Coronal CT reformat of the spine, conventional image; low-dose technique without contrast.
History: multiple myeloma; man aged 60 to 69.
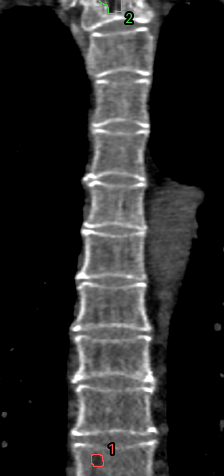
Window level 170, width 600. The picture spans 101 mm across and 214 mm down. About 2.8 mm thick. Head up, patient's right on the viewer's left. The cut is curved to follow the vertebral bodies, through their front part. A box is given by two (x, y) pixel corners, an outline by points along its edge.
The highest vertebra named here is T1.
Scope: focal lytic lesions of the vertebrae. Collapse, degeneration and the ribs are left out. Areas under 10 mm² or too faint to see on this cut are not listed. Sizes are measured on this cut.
Levels shown: T1 to T10.
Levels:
T1: (79, 0)-(153, 29); T2: (86, 27)-(152, 75); T3: (92, 79)-(149, 126); T4: (86, 129)-(147, 179); T5: (84, 181)-(145, 229); T6: (77, 230)-(145, 279); T7: (73, 282)-(150, 329); T8: (72, 336)-(154, 381); T9: (71, 386)-(156, 434); T10: (73, 441)-(155, 475)
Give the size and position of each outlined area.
1. 6 by 5 mm focal lytic lesion, at (92, 455)-(102, 465).
2. Partly shown focal lytic lesion, at (100, 0)-(120, 12).